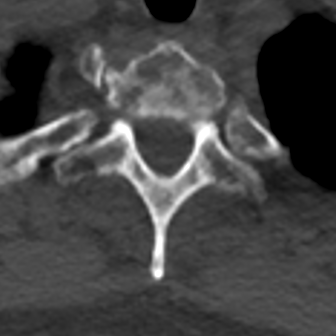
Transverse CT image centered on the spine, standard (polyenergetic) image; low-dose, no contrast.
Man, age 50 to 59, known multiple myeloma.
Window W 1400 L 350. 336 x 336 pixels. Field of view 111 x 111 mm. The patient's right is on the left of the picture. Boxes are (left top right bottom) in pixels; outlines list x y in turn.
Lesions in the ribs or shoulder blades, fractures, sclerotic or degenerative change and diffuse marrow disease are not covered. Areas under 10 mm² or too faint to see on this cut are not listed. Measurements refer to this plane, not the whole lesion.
The slice lies in the thoracic spine.
The slice cuts parts of T1 and T2.
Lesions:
Osteolytic lesion, 9 x 5 mm, at (120 87 140 108). 16 x 7 mm osteolytic lesion, seen as 2 separate areas, of which the first was measured, (138 53 182 82) and (190 69 217 100). 6 x 4 mm osteolytic lesion, at (172 87 186 103).
Total: three osteolytic lesions. Largest: 16 x 7 mm.